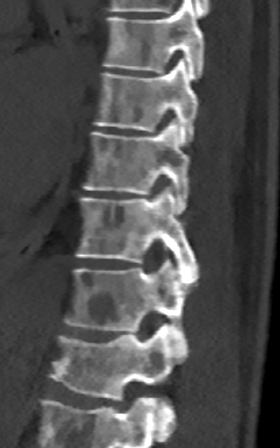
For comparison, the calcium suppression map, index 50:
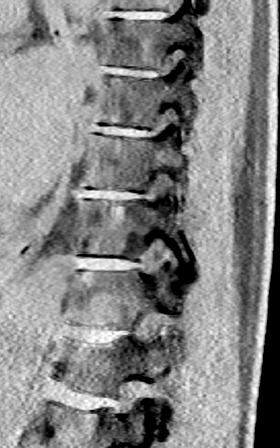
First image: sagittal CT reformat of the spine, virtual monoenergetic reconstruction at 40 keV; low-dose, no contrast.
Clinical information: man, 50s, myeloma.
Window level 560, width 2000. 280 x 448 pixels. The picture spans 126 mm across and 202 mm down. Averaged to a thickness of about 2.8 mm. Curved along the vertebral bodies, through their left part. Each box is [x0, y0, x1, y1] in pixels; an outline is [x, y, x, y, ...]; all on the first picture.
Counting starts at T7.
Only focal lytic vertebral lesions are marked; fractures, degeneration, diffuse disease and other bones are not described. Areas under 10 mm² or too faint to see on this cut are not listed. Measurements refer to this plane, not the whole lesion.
Vertebrae in view: T7 to L2.
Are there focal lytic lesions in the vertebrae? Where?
- Focal lytic lesion, partly visible, at [158, 0, 170, 5].
- Focal lytic lesion, 8 by 3 mm, at [112, 104, 119, 121].
- Focal lytic lesion, 7 by 4 mm, at [133, 107, 141, 121].
- Focal lytic lesion, 17 by 10 mm, outline [108, 207, 109, 221, 112, 224, 116, 222, 116, 207, 123, 207, 123, 221, 119, 223, 118, 227, 101, 229, 98, 234, 96, 234, 96, 229, 103, 225, 103, 212].
- Focal lytic lesion, 5 by 2 mm, at [154, 221, 165, 225].
- Focal lytic lesion, 7 by 4 mm, at [81, 273, 92, 285].
- Focal lytic lesion, 17 by 12 mm, at [88, 292, 118, 324].
- Focal lytic lesion, 9 by 6 mm, at [66, 356, 82, 370].
- Focal lytic lesion, 7 by 5 mm, at [151, 352, 162, 366].
- Focal lytic lesion, partly visible, at [56, 414, 94, 447].